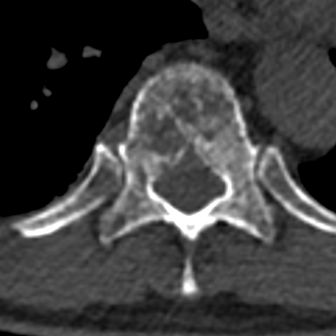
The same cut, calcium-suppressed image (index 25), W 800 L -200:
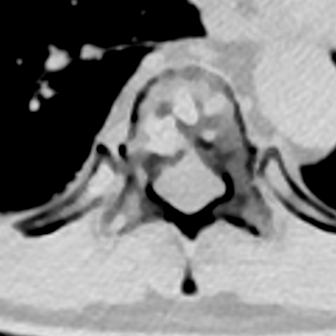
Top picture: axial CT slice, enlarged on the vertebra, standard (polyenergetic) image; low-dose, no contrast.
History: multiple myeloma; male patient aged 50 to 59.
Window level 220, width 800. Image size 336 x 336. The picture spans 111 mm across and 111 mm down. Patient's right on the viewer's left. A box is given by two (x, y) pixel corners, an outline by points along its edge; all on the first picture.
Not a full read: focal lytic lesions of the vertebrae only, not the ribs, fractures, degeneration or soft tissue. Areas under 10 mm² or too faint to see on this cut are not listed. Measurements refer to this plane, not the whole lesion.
Region: thoracic spine.
Levels in the slice: T10 and T11.
Vertebra: (100, 64)-(275, 242).
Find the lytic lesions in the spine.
Osteolytic lesion, 4 x 3 mm, at (136, 168)-(146, 180). 24 x 16 mm osteolytic lesion, outline (177, 86) (188, 93) (197, 114) (193, 123) (184, 121) (177, 114) (174, 116) (174, 126) (183, 136) (185, 146) (165, 155) (147, 150) (142, 143) (151, 142) (153, 139) (148, 133) (142, 132) (142, 120) (152, 113) (160, 120) (170, 117) (173, 106) (178, 103) (175, 95); attenuation near 40 HU. Osteolytic lesion, 10 x 7 mm, at (203, 92)-(233, 113); attenuation near 50 HU.
Summary: three osteolytic lesions. Largest: 24 x 16 mm.